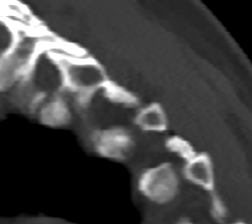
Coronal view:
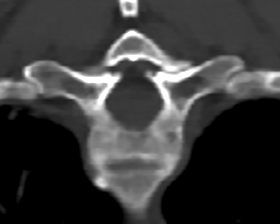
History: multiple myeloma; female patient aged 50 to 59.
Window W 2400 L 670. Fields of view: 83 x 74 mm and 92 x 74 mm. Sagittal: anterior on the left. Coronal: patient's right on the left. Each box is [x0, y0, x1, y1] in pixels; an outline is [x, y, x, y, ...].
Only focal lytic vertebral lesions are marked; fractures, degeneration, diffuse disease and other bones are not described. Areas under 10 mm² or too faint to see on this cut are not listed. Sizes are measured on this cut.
Two enlarged CT reformats of a vertebra, sagittal then coronal, monoenergetic 40 keV image; non-contrast, dual-layer spectral CT.
Cervical and thoracic spine.
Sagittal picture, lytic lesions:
Lytic lesion, 6 x 5 mm, at [80, 68, 97, 83].
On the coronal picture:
- Lytic lesion, 10 x 5 mm, outline [196, 75, 201, 77, 202, 82, 189, 96, 176, 93, 176, 88, 182, 81].
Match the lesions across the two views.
The lesion at [80, 68, 97, 83] (sagittal) is the one at [176, 75, 202, 96] (coronal).